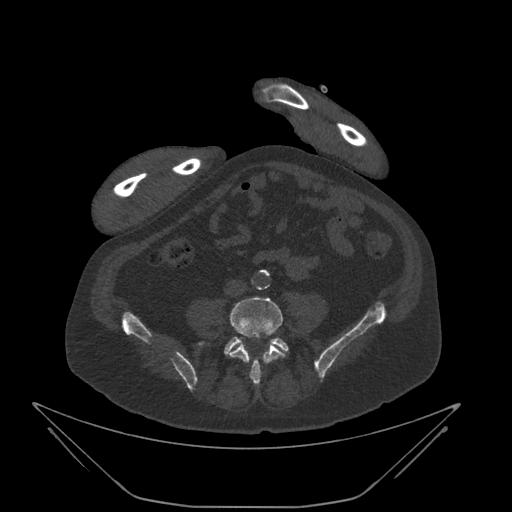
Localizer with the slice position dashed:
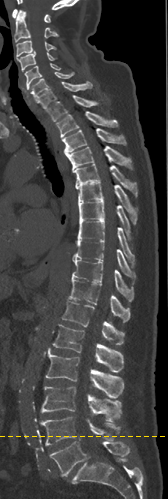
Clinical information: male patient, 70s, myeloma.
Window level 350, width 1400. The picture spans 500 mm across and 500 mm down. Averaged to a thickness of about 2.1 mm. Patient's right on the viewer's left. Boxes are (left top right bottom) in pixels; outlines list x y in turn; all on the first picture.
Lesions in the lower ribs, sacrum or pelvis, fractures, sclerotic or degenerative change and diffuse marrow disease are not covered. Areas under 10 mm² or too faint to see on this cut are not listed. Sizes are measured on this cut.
Top picture: axial CT slice of the trunk, conventional image; non-contrast, dual-layer spectral CT.
Levels in the slice: L4 and L5.
L4 lies at (229 297 284 383).
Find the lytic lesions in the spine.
No focal lytic lesion is marked on this image.